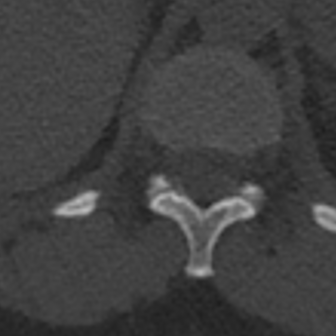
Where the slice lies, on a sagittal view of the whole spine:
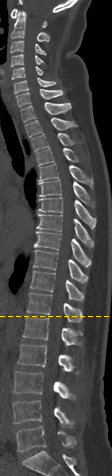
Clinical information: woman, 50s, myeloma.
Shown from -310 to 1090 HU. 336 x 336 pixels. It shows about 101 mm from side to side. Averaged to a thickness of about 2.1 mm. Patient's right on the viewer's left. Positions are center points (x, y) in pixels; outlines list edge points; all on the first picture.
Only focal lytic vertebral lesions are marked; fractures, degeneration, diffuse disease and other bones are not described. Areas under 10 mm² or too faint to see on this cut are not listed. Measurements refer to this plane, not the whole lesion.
First image: transverse CT image centered on the spine, monoenergetic 80 keV image; low-dose technique without contrast.
Levels in the slice: T12 and L1.
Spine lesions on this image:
No lytic lesion is recorded on this cut.